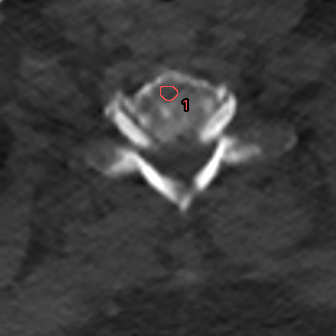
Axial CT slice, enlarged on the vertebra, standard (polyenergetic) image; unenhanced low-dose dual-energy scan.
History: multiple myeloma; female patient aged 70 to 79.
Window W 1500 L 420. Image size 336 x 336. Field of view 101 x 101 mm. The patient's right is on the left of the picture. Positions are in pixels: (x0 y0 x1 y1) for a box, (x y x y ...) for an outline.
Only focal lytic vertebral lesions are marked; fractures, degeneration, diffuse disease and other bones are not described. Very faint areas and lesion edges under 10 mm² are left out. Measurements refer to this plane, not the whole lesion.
The slice lies in the cervical spine.
The slice cuts parts of C6 and C7.
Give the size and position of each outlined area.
1. Focal lytic lesion, 5 mm, at (161 87 176 99).